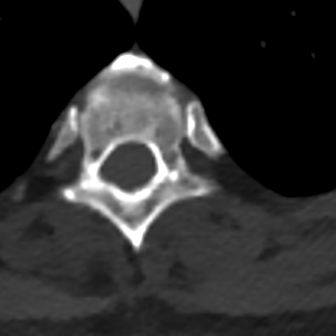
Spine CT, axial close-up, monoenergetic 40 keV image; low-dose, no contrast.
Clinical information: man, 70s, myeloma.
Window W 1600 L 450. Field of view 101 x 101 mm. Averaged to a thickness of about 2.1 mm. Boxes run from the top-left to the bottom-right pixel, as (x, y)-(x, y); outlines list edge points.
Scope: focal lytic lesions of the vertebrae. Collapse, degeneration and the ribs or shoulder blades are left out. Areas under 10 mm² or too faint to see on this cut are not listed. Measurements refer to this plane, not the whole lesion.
The slice lies in the thoracic spine.
Levels in the slice: T2 and T3.
Spine lesions on this image:
No focal lytic lesion is marked on this image.